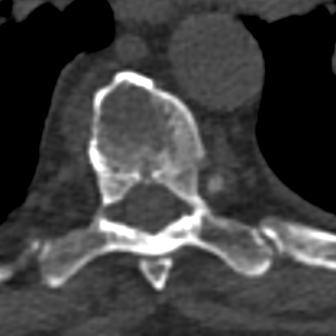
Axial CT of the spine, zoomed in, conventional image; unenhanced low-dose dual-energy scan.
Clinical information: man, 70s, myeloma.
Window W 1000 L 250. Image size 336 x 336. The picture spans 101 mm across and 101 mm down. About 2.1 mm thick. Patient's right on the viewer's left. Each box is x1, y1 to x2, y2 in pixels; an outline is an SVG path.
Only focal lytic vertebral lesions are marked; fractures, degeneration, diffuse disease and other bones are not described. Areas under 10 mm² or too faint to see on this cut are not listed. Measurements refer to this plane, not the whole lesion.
Region: thoracic spine.
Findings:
2.4 x 1.8 cm osteolytic lesion, outline M117 86L143 89L148 100L169 116L162 138L167 142L166 146L154 150L127 137L114 146L107 139L100 119L103 101Z; attenuation near 50 HU.